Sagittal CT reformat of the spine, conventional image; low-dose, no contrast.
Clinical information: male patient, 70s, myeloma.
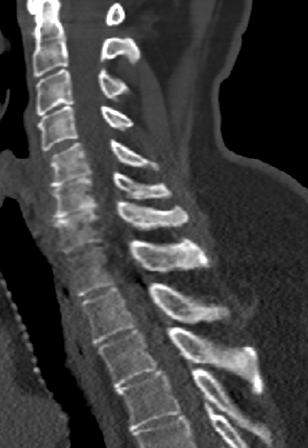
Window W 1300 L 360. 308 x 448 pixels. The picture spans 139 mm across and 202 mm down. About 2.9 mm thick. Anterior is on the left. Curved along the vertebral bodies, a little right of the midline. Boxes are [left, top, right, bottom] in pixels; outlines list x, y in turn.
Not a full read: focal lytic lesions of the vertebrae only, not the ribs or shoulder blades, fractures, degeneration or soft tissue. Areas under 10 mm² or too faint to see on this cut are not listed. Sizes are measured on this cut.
Vertebrae in view: C1 to T5.
Vertebrae:
C1: [27, 0, 124, 25]
C2: [31, 0, 139, 76]
C3: [36, 70, 128, 115]
C4: [38, 107, 132, 149]
C5: [51, 140, 158, 186]
C6: [53, 171, 170, 218]
C7: [55, 201, 187, 252]
T1: [68, 238, 208, 295]
T2: [81, 283, 228, 343]
T3: [99, 328, 263, 394]
T4: [117, 369, 268, 438]
T5: [133, 408, 247, 447]
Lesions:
No lytic lesion was outlined on this cut.